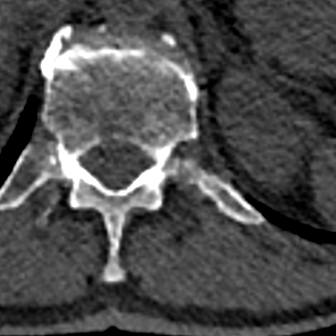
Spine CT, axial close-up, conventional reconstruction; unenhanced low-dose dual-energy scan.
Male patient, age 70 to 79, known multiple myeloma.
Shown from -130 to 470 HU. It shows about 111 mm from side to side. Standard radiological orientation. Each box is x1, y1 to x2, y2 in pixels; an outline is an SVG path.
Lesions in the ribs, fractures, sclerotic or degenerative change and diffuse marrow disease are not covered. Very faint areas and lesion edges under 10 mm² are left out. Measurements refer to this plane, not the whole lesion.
Thoracic spine.
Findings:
No focal lytic lesion is marked on this image.